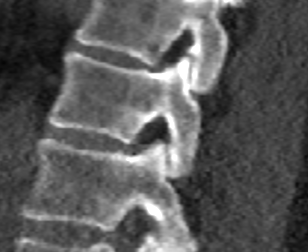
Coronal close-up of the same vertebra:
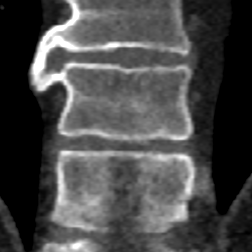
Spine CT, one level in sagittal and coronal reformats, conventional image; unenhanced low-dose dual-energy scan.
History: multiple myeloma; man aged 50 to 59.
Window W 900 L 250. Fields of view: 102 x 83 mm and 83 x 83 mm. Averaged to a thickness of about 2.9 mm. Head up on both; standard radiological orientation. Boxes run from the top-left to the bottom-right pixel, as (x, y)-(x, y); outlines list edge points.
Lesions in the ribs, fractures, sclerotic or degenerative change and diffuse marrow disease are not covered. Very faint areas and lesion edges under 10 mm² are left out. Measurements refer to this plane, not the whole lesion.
Thoracic spine.
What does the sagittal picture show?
No focal lytic lesion is marked on this image.
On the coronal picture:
No focal lytic lesion is marked on this image.